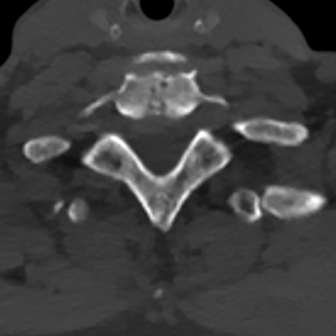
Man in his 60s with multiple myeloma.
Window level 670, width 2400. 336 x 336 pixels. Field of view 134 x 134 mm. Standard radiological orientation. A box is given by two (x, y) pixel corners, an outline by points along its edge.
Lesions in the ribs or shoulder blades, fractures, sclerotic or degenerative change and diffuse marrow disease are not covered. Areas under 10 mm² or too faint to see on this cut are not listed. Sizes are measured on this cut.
Transverse CT image centered on the spine, monoenergetic 40 keV image; low-dose technique without contrast.
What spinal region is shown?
Region: cervical and thoracic spine.
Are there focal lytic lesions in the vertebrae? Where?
No focal lytic lesion is marked on this image.